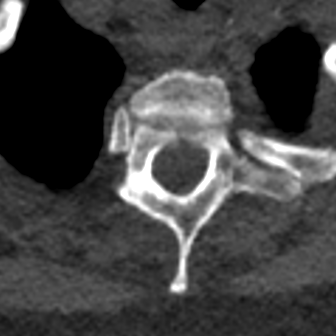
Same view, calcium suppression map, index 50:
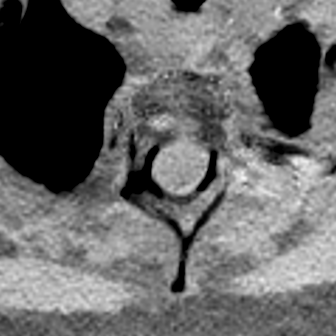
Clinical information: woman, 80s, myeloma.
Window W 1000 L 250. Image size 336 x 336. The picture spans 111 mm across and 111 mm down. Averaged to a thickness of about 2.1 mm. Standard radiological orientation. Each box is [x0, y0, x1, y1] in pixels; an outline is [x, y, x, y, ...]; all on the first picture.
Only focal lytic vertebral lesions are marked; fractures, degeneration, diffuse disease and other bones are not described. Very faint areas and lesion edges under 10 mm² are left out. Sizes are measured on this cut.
Top picture: spine CT, axial close-up, conventional reconstruction; non-contrast, dual-layer spectral CT.
Thoracic spine.
Levels in the slice: T1 and T2.
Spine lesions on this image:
Focal lytic lesion, 5 mm, at [233, 168, 243, 181].
Summary: one focal lytic lesion.